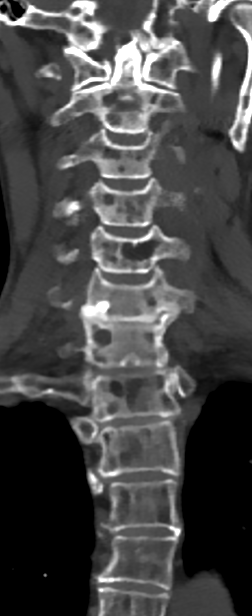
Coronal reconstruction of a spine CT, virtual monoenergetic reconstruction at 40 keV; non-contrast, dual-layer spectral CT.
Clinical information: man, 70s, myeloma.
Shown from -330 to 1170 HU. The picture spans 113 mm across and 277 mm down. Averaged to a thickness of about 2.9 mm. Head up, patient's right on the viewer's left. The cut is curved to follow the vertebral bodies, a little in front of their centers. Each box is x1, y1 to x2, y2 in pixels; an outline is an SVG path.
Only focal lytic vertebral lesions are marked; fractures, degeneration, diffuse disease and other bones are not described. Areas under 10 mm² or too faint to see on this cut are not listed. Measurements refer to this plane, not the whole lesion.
Levels shown: C1 to T5.
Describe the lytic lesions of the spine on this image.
| Finding | Size | Location |
|---|---|---|
| focal osteolytic lesion | 0.5 x 0.4 cm | x1=159 y1=59 x2=167 y2=68 |
| focal osteolytic lesion | 1.8 x 1.4 cm | outline M116 90H123L117 97L119 100L132 101L137 98L140 106L139 110H118L117 115L121 121L119 123H109L107 114L116 107L114 105L104 104L103 97Z |
| focal osteolytic lesion | 0.8 x 0.5 cm | in 2 parts (size of the first), x1=103 y1=146 x2=120 y2=159 and x1=136 y1=146 x2=149 y2=161 |
| focal osteolytic lesion | 0.6 x 0.5 cm | x1=103 y1=194 x2=114 y2=204 |
| focal osteolytic lesion | 1.6 x 0.9 cm | outline M144 194H151L148 200L142 204L136 200L132 202L134 208L140 210L141 214L134 216L129 220L125 204L126 200Z |
| focal osteolytic lesion | 1.0 x 0.5 cm | x1=104 y1=243 x2=116 y2=261 |
| focal osteolytic lesion | 1.8 x 0.9 cm | x1=120 y1=240 x2=159 y2=260 |
| focal osteolytic lesion | 0.8 x 0.4 cm | x1=144 y1=291 x2=156 y2=304 |
| focal osteolytic lesion | 1.1 x 0.8 cm | x1=92 y1=325 x2=110 y2=345 |
| focal osteolytic lesion | 0.7 x 0.4 cm | x1=92 y1=349 x2=104 y2=361 |
| focal osteolytic lesion | 0.6 x 0.4 cm | x1=107 y1=403 x2=117 y2=413 |
| focal osteolytic lesion | 1.6 x 1.3 cm | outline M134 379H140L143 383L134 399V403L129 407L123 395L119 397L110 391L109 384L112 381H117L124 386Z |
| focal osteolytic lesion | 0.8 x 0.4 cm | x1=161 y1=394 x2=173 y2=407 |
| focal osteolytic lesion | 1.4 x 1.0 cm | x1=120 y1=435 x2=141 y2=464 |
| focal osteolytic lesion | 1.1 x 0.6 cm | x1=116 y1=490 x2=130 y2=514 |
| focal osteolytic lesion | 1.6 x 0.6 cm | x1=157 y1=487 x2=169 y2=523 |
| focal osteolytic lesion | 1.4 x 0.9 cm | in 3 parts (size of the first), outline M132 551L136 560L143 564L144 567L136 576L117 575L116 573L118 570L129 562V556Z, x1=140 y1=542 x2=169 y2=558 and x1=150 y1=564 x2=160 y2=576 |
| focal osteolytic lesion | 0.8 x 0.4 cm | in 2 parts (size of the first), x1=122 y1=596 x2=130 y2=612 and x1=146 y1=600 x2=151 y2=615 |